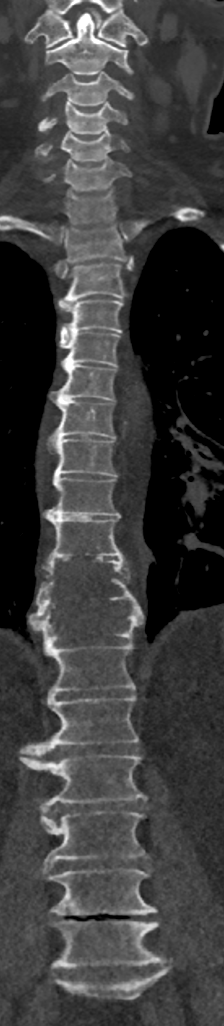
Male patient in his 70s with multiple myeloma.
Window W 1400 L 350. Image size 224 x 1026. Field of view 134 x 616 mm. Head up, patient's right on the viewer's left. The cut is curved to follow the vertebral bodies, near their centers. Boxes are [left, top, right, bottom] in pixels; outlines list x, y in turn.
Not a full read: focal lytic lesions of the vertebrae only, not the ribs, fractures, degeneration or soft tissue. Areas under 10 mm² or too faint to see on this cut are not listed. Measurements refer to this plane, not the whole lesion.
Coronal reconstruction of a spine CT, conventional reconstruction; low-dose, no contrast.
The image shows C1 to L5.
Levels:
C1: [25, 9, 148, 47]
C2: [45, 13, 130, 74]
C3: [41, 71, 133, 106]
C4: [38, 102, 126, 134]
C5: [35, 131, 129, 161]
C6: [43, 158, 131, 191]
C7: [64, 189, 117, 223]
T1: [64, 225, 125, 263]
T2: [64, 264, 125, 302]
T3: [68, 300, 122, 331]
T4: [64, 332, 120, 365]
T5: [54, 364, 116, 399]
T6: [49, 400, 115, 440]
T7: [50, 439, 115, 477]
T8: [46, 478, 118, 515]
T9: [46, 516, 123, 568]
T10: [36, 561, 131, 635]
T11: [30, 597, 143, 648]
T12: [44, 644, 135, 697]
L1: [22, 697, 138, 754]
L2: [41, 756, 146, 809]
L3: [41, 812, 144, 870]
L4: [48, 869, 156, 914]
L5: [53, 921, 163, 967]
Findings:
| Label | Size on this cut | Position |
|---|---|---|
| lytic lesion | 52 x 44 mm | outline [59, 562, 79, 566, 111, 564, 112, 571, 118, 574, 110, 581, 118, 586, 121, 594, 107, 598, 120, 603, 128, 601, 128, 610, 123, 607, 121, 613, 110, 613, 101, 622, 94, 622, 76, 634, 63, 633, 63, 625, 56, 630, 56, 623, 49, 620, 51, 610, 56, 608, 51, 600, 57, 579, 54, 570] |
| lytic lesion | 12 x 8 mm | seen as 2 separate areas, of which the first was measured, [82, 671, 99, 685] and [97, 667, 108, 673] |